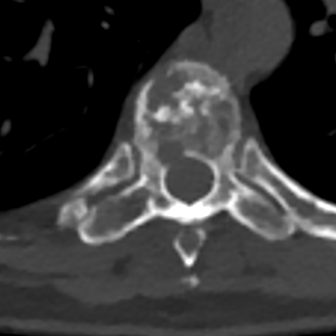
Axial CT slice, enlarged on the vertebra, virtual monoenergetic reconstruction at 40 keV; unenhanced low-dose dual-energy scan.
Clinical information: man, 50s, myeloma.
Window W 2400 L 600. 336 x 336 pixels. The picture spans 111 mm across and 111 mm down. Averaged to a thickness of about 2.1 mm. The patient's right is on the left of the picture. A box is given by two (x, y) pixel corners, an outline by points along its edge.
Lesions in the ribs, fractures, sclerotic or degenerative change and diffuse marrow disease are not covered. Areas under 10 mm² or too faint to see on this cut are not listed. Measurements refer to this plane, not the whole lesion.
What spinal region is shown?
Thoracic spine.
The slice cuts parts of T7 and T8.
Vertebra: (81, 60)-(293, 242).
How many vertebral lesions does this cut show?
Three lytic lesions.
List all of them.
Lytic lesion, 16 x 10 mm, at (149, 71)-(187, 109).
Lytic lesion, 9 x 7 mm, at (158, 142)-(181, 162).
Lytic lesion, 6 x 4 mm, seen as 3 separate areas, of which the first was measured, (194, 125)-(207, 138), (211, 101)-(231, 111) and (217, 118)-(228, 132).